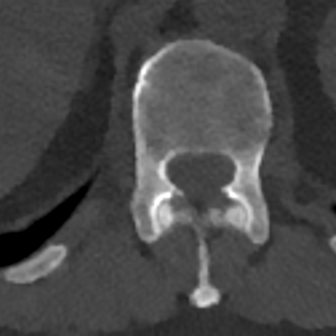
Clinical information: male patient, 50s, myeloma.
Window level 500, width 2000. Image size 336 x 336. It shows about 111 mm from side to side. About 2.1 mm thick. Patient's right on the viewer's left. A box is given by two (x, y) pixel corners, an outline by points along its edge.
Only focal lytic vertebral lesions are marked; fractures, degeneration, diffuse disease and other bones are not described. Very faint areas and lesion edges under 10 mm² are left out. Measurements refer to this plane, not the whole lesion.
Spine CT, axial close-up, monoenergetic 40 keV image; unenhanced low-dose dual-energy scan.
Thoracic and lumbar spine.
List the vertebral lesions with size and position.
No lytic lesion was outlined on this cut.